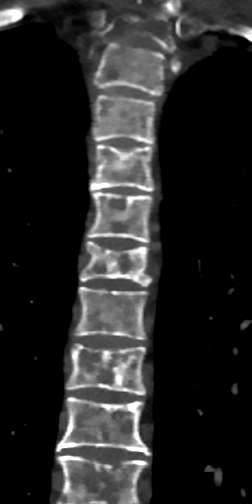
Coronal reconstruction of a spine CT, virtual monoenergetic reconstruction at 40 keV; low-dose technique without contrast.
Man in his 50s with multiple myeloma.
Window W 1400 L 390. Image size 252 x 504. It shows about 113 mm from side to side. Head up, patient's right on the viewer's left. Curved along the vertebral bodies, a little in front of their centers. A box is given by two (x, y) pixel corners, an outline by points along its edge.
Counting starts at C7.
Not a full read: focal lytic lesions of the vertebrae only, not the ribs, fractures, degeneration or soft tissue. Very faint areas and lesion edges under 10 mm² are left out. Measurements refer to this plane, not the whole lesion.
Vertebrae in view: C7 to T10.
Spine lesions on this image:
Focal osteolytic lesion, partly visible, seen as 4 separate areas, outline (67, 0) (136, 0) (139, 4) (141, 0) (167, 0) (161, 5) (162, 11) (145, 12) (145, 17) (131, 13) (118, 17) (133, 24) (153, 18) (167, 22) (171, 32) (166, 38) (159, 38) (147, 30) (125, 29) (123, 34) (107, 36) (115, 27) (115, 21) (107, 22) (104, 10) (99, 9) (94, 13) (93, 30) (106, 46) (97, 66) (92, 68) (89, 60) (91, 49) (79, 48) (76, 43) (77, 36) (89, 29) (89, 23) (65, 19), outline (132, 38) (149, 38) (165, 50) (166, 53) (121, 44), (163, 60)-(175, 86) and (107, 71)-(117, 79).
Focal osteolytic lesion, 7 mm, at (100, 100)-(112, 114).
Focal osteolytic lesion, 11 mm, seen as 2 separate areas, of which the first was measured, (123, 161)-(145, 181) and (101, 149)-(115, 158).
Focal osteolytic lesion, 7 mm, at (109, 199)-(123, 208).
Focal osteolytic lesion, 8 mm, at (111, 222)-(127, 232).
Focal osteolytic lesion, 6 mm, at (125, 217)-(136, 222).
Focal osteolytic lesion, 8 mm, at (89, 265)-(106, 275).
Focal osteolytic lesion, 8 mm, at (117, 255)-(133, 272).
Focal osteolytic lesion, 10 mm, at (89, 310)-(101, 330).
Focal osteolytic lesion, 20 mm, outline (81, 350) (99, 353) (99, 362) (95, 364) (98, 367) (106, 367) (114, 354) (119, 357) (114, 361) (114, 366) (112, 368) (114, 378) (111, 382) (100, 382) (96, 378) (97, 372) (91, 374) (85, 370) (78, 361).
Focal osteolytic lesion, 4 mm, at (130, 360)-(136, 367).
Focal osteolytic lesion, 18 mm, seen as 3 separate areas, of which the first was measured, outline (84, 405) (88, 409) (93, 407) (101, 408) (99, 414) (92, 414) (90, 417) (83, 419) (82, 422) (84, 426) (78, 429) (84, 431) (86, 434) (94, 436) (94, 440) (86, 440) (82, 436) (72, 435) (74, 431) (78, 429) (76, 427) (76, 418) (83, 412), (122, 419)-(132, 433) and (99, 424)-(109, 440).
Focal osteolytic lesion, partly visible, outline (86, 463) (92, 464) (97, 472) (101, 472) (103, 469) (109, 470) (108, 472) (116, 481) (126, 479) (128, 485) (121, 489) (116, 503) (108, 503) (105, 500) (98, 499) (94, 493) (88, 492) (83, 484) (72, 481) (70, 475) (81, 473) (83, 465).